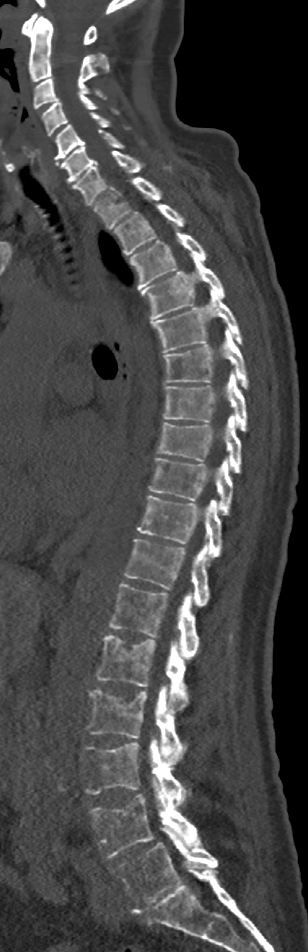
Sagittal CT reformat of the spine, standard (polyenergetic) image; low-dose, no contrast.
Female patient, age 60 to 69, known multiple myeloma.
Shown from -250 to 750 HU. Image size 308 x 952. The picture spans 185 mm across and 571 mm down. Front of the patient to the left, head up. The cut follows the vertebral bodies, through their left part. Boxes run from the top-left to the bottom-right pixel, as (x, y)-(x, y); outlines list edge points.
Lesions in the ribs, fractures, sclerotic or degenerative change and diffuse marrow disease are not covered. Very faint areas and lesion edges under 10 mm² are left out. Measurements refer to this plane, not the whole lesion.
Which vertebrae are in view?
Levels shown: C1 to L5.
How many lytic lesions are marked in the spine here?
Seven focal osteolytic lesions.
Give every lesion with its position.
Focal osteolytic lesion, 13 x 8 mm, at (171, 358)-(183, 378).
Focal osteolytic lesion, 4 x 3 mm, at (163, 465)-(168, 471).
Focal osteolytic lesion, 7 x 4 mm, at (121, 619)-(132, 625).
Focal osteolytic lesion, 4 x 3 mm, at (129, 596)-(133, 602).
Focal osteolytic lesion, 23 x 14 mm, seen as 2 separate areas, of which the first was measured, outline (95, 756) (96, 758) (100, 759) (105, 759) (109, 756) (113, 756) (113, 761) (109, 764) (106, 762) (101, 762) (99, 764) (99, 777) (101, 784) (93, 788) (94, 782) (88, 774) (88, 759) (94, 760) and (87, 750)-(94, 755).
Focal osteolytic lesion, 10 x 4 mm, seen as 2 separate areas, of which the first was measured, (117, 816)-(133, 823) and (134, 806)-(142, 813).
Focal osteolytic lesion, 7 x 4 mm, at (152, 863)-(159, 874).